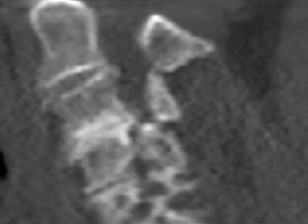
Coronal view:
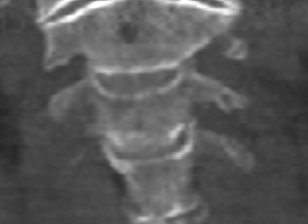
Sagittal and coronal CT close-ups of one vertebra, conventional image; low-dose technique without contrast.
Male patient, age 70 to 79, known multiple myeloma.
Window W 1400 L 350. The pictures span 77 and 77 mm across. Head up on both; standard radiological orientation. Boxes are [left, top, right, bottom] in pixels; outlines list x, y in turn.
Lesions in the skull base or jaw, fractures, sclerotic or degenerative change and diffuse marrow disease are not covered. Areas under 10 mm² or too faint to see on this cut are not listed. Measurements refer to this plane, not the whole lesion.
The pictures show the cervical spine.
Centered on C3. Neighbors in view: C1, C2, C4, C5 and C6.
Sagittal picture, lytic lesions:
No focal lytic lesion is marked on this image.
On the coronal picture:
Focal lytic lesion, 6 mm, at [118, 22, 137, 43].